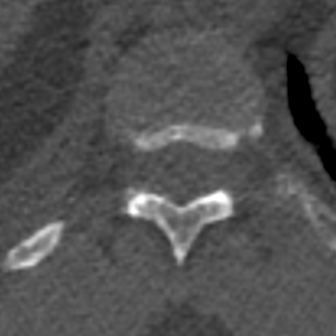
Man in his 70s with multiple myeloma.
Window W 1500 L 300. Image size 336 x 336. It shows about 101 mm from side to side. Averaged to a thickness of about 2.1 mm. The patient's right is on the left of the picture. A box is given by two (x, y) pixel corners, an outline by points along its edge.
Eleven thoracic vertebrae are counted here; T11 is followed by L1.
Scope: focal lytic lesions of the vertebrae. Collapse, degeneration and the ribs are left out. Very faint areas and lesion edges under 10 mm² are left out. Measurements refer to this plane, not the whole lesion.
Axial CT slice, enlarged on the vertebra, standard (polyenergetic) image; non-contrast, dual-layer spectral CT.
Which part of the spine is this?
Thoracic spine.
Vertebra: (126, 126)-(237, 258).
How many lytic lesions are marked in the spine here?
No focal lytic lesion is marked on this image.